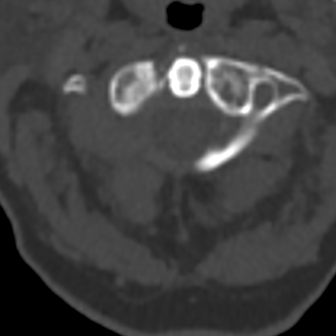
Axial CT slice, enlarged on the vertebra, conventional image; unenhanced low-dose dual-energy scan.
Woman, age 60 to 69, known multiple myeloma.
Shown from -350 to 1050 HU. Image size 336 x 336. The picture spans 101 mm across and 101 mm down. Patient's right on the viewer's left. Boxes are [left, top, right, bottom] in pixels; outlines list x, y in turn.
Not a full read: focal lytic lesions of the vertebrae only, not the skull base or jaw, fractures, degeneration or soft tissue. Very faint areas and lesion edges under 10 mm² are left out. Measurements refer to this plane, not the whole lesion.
The slice cuts parts of C1 and C2.
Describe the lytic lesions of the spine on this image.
No lytic lesion is recorded on this cut.